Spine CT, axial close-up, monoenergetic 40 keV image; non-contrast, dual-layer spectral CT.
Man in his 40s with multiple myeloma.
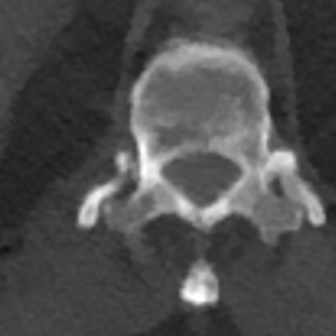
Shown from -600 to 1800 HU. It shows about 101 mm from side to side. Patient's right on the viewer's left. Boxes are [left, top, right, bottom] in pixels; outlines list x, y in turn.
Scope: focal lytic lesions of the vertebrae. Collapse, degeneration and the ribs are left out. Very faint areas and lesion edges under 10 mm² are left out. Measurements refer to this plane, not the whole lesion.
Region: thoracic spine.
The vertebra's cross-section is at [106, 45, 302, 245].
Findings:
| Finding | Size | Location |
|---|---|---|
| focal osteolytic lesion | 12 x 7 mm | [157, 124, 194, 148] |